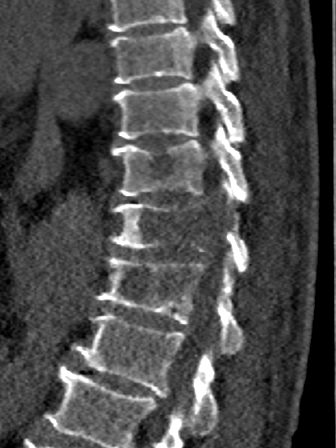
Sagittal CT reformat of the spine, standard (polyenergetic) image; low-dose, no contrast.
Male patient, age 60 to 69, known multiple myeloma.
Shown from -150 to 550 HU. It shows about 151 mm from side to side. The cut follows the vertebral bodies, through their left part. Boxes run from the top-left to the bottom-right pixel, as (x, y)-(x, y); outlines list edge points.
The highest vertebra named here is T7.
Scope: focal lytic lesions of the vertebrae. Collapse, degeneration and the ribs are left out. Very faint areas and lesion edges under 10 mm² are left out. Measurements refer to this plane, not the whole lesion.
Levels shown: T7 to L2.
Findings:
Focal lytic lesion, 1.4 x 1.1 cm, at (148, 153)-(175, 179). Focal lytic lesion, 2.8 x 1.6 cm, outline (146, 208) (152, 212) (180, 213) (180, 208) (194, 210) (198, 213) (196, 240) (184, 241) (176, 238) (172, 242) (163, 239) (143, 241) (139, 222). 1.8 x 1.3 cm focal lytic lesion, at (119, 263)-(151, 302). Focal lytic lesion, 0.6 x 0.5 cm, at (106, 411)-(119, 422).
In all, four focal lytic lesions on this image. Largest: 2.8 x 1.6 cm.